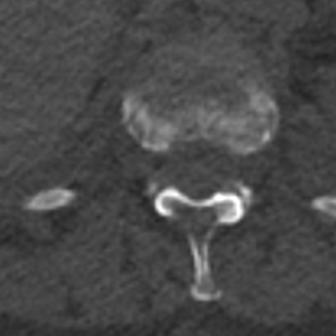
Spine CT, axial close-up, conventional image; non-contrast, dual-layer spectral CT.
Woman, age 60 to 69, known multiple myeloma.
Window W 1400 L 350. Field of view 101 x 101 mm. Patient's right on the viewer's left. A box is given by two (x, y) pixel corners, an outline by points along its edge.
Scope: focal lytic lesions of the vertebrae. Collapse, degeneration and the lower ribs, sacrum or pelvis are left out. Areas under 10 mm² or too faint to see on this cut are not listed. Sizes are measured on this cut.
Region: thoracic spine.
The vertebra's cross-section is at (123, 92)-(278, 299).
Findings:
| Label | Size on this cut | Position |
|---|---|---|
| lytic lesion | 11 by 8 mm | (178, 207)-(213, 238) |